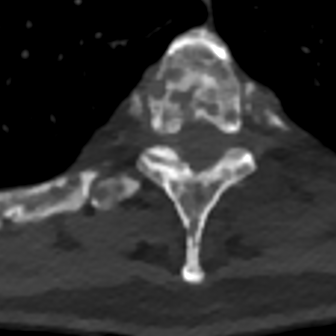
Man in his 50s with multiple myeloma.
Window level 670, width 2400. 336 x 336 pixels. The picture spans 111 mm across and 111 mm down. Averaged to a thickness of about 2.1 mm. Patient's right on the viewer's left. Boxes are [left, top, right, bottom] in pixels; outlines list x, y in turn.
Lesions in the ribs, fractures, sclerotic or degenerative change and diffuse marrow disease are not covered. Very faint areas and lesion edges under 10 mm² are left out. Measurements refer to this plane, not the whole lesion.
Axial CT slice, enlarged on the vertebra, 40 keV virtual monoenergetic image; unenhanced low-dose dual-energy scan.
Region: thoracic spine.
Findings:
| Finding | Size | Location |
|---|---|---|
| focal osteolytic lesion | 12 x 5 mm | in 3 parts (size of the first), outline [168, 68, 178, 68, 179, 78, 167, 79, 165, 92, 160, 97, 156, 97, 152, 94, 151, 87, 155, 80, 163, 77], [170, 92, 191, 109] and [198, 101, 215, 114] |